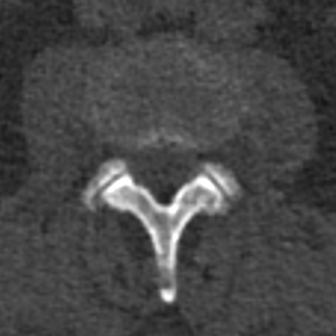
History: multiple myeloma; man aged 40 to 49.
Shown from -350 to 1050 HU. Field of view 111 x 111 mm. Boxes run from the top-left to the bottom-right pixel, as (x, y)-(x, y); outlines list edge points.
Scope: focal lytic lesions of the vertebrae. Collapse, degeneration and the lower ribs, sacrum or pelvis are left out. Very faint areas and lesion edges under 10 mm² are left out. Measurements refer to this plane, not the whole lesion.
Spine CT, axial close-up, standard (polyenergetic) image; non-contrast, dual-layer spectral CT.
Region: lumbar spine.
Spine lesions on this image:
No focal lytic lesion is marked on this image.